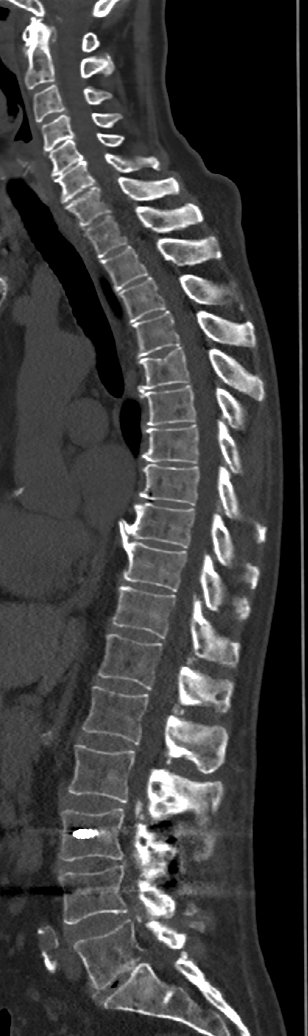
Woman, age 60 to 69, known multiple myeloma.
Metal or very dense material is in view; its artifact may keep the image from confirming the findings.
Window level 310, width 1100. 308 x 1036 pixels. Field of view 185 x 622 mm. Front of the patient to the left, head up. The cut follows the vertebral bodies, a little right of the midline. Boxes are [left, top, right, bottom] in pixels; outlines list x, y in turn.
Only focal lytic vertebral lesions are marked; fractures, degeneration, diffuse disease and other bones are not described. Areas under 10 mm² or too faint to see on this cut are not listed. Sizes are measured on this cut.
Spine CT, sagittal reformat, conventional reconstruction; unenhanced low-dose dual-energy scan.
Levels shown: C1 to L5.
Lesions:
9 x 4 mm osteolytic lesion, at [34, 56, 40, 70]. Osteolytic lesion, 4 x 3 mm, at [131, 306, 135, 312]. 4 x 3 mm osteolytic lesion, at [162, 369, 167, 374]. 6 x 5 mm osteolytic lesion, at [175, 408, 184, 416]. 6 x 2 mm osteolytic lesion, at [158, 476, 161, 485]. 6 x 3 mm osteolytic lesion, at [151, 511, 156, 520]. Osteolytic lesion, 6 x 3 mm, at [135, 551, 141, 558].
Summary: seven osteolytic lesions. The largest measures 9 x 4 mm.